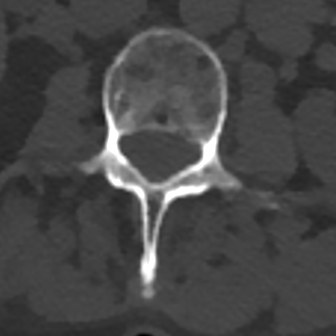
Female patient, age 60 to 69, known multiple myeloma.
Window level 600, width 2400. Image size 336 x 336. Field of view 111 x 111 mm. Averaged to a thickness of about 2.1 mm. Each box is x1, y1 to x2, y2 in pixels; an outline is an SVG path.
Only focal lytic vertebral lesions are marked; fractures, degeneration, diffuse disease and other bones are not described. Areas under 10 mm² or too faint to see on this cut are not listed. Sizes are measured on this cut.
Axial CT slice, enlarged on the vertebra, monoenergetic 40 keV image; low-dose technique without contrast.
Lumbar spine.
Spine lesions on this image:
Osteolytic lesion, 0.9 x 0.5 cm, outline M131 64H144L152 69V74L145 81L138 75H130L126 70Z.
Osteolytic lesion, 0.5 x 0.4 cm, at x1=197 y1=55 x2=208 y2=69.